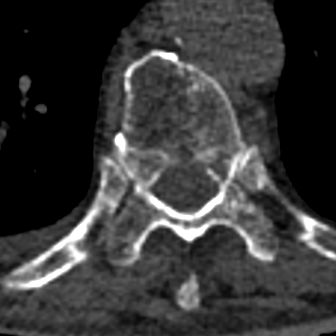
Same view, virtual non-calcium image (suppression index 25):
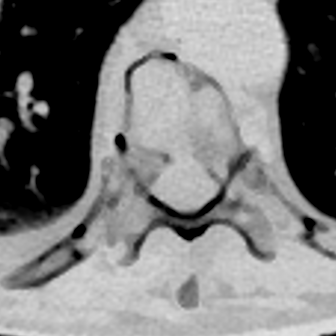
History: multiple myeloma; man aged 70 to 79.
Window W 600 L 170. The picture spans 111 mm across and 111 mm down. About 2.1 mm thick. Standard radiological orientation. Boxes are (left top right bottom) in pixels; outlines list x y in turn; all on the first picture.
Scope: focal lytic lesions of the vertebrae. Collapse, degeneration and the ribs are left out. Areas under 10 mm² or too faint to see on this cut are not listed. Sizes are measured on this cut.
First image: axial CT slice, enlarged on the vertebra, conventional reconstruction; low-dose technique without contrast.
The slice lies in the thoracic spine.
The vertebra's cross-section is at (107 50 277 265).
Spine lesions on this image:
Osteolytic lesion, 29 x 18 mm, outline (153 59 173 65 175 73 183 78 181 93 186 96 189 112 185 114 174 105 171 108 174 125 171 134 148 147 137 131 131 77 136 69).
Osteolytic lesion, 12 x 5 mm, at (199 91 215 126).
Osteolytic lesion, 8 x 5 mm, at (211 154 227 178).